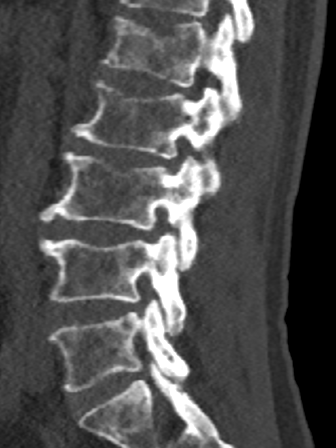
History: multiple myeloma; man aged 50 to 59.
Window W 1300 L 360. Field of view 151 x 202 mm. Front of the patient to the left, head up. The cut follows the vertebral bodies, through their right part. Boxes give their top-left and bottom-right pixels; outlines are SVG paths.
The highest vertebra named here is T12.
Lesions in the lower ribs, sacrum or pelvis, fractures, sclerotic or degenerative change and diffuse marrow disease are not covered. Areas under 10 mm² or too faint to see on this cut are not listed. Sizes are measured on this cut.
Sagittal CT reformat of the spine, standard (polyenergetic) image; non-contrast, dual-layer spectral CT.
The image shows T12 to L5.
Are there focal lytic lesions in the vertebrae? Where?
0.5 x 0.3 cm focal osteolytic lesion, at x1=120 y1=42 x2=128 y2=50. 1.1 x 0.7 cm focal osteolytic lesion, at x1=147 y1=55 x2=170 y2=70; mean about 90 HU. 3.8 x 2.0 cm focal osteolytic lesion, outline M108 101H118L117 111L126 113L127 120L136 119L139 103L160 101L177 110L178 124L167 131L154 129L148 143L144 145L136 143L132 132L128 136L129 143H117L116 136L101 137L95 127L101 116L110 110L105 107Z; mean about 80 HU. 2.7 x 2.2 cm focal osteolytic lesion, outline M92 164H99L105 171L109 172L117 181L115 184L117 188L127 187L129 189V205L127 207H121L116 212L101 211L94 215L83 214L90 210L92 204L95 205L100 201V198L95 194L96 189L102 183L99 178L90 180L87 176L85 183H80V172H86Z; mean about 60 HU. 0.6 x 0.3 cm focal osteolytic lesion, at x1=143 y1=185 x2=156 y2=191. 3.0 x 1.9 cm focal osteolytic lesion, in 2 parts (size of the first), outline M71 251L79 252L81 258L88 257L87 251L99 255L113 253L116 263L115 277L98 278L88 284L76 282L71 286L74 294L63 295L65 284L68 283L66 280L67 256Z and x1=126 y1=248 x2=142 y2=267; mean about 70 HU. Focal osteolytic lesion, 2.6 x 2.2 cm, outline M91 328L102 341L101 345L93 351L96 356L100 358L103 352L110 348H116V352L110 358H101L100 368L95 370V375H91L84 383L78 384L74 374L80 373L81 370L73 366L70 349L65 344L63 337L70 340L74 345L84 332H88Z; mean about 80 HU.
Total: seven focal osteolytic lesions. The largest measures 3.8 x 2.0 cm.